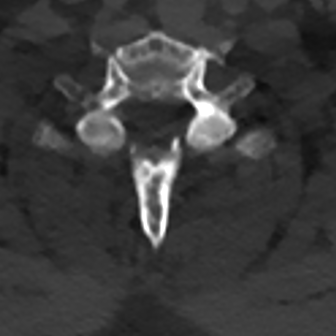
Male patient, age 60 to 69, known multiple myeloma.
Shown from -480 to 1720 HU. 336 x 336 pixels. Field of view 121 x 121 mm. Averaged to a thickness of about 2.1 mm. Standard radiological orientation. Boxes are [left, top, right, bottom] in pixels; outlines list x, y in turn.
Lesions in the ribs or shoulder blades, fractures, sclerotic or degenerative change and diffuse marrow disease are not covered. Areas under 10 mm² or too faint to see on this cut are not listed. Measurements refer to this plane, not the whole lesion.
Axial CT of the spine, zoomed in, virtual monoenergetic reconstruction at 40 keV; non-contrast, dual-layer spectral CT.
Cervical and thoracic spine.
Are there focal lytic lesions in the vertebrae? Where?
| Finding | Size | Location |
|---|---|---|
| focal osteolytic lesion | 5 x 4 mm | [149, 39, 162, 49] |